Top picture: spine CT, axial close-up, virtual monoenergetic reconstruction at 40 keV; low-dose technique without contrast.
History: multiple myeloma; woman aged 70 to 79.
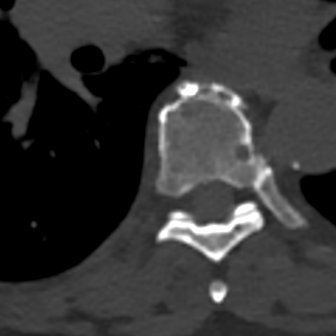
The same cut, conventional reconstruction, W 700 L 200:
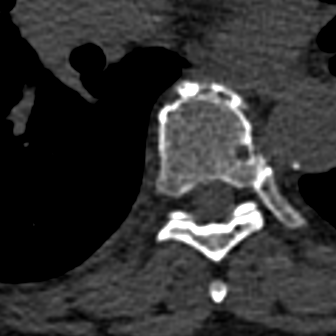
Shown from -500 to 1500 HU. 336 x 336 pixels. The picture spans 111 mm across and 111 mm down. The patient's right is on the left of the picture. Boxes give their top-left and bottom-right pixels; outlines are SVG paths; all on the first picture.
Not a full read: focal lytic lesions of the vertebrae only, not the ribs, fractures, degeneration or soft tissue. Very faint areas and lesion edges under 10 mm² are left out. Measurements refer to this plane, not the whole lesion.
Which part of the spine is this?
Thoracic spine.
The vertebra's cross-section is at x1=159 y1=83 x2=262 y2=259.
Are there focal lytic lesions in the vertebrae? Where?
Focal osteolytic lesion, 5 mm, at x1=181 y1=103 x2=192 y2=116.
Focal osteolytic lesion, 6 mm, at x1=235 y1=145 x2=248 y2=160.